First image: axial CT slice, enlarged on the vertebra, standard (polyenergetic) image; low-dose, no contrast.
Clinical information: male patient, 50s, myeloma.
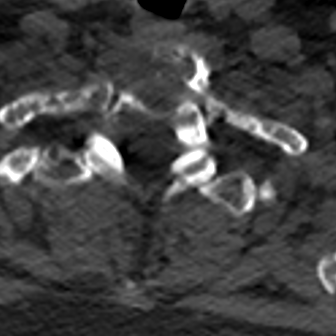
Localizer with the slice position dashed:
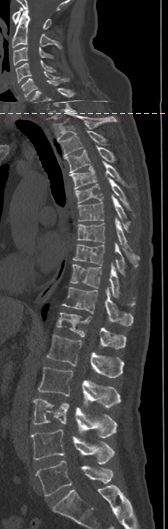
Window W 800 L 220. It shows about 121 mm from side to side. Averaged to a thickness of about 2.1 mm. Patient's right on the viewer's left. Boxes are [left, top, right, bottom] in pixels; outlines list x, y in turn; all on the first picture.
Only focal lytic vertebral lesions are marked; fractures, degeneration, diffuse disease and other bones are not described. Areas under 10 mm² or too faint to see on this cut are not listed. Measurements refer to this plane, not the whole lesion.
Levels in the slice: C7, T1 and T2.
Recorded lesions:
| Label | Size on this cut | Position |
|---|---|---|
| osteolytic lesion | 15 x 10 mm | seen as 5 separate areas, of which the first was measured, outline [92, 112, 101, 113, 104, 127, 114, 128, 118, 135, 117, 140, 114, 140, 104, 128, 92, 130, 84, 137, 79, 128], [141, 91, 172, 112], [162, 63, 193, 86], [113, 75, 134, 89] and [117, 109, 134, 121] |
| osteolytic lesion | 7 x 5 mm | [59, 160, 73, 176] |